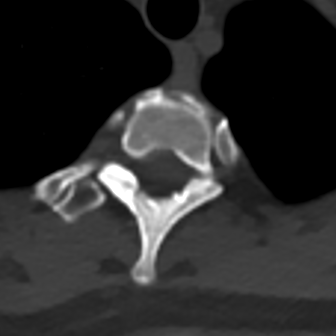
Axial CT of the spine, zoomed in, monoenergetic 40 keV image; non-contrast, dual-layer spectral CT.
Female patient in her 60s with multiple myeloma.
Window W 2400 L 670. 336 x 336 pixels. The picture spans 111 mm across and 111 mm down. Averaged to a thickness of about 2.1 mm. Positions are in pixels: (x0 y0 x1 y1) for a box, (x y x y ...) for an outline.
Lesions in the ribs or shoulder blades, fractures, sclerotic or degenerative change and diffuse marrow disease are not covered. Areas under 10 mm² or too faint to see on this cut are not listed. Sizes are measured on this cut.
Region: thoracic spine.
The vertebra's cross-section is at (101 96 221 282).
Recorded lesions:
No focal lytic lesion is marked on this image.